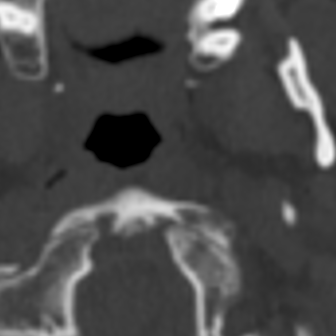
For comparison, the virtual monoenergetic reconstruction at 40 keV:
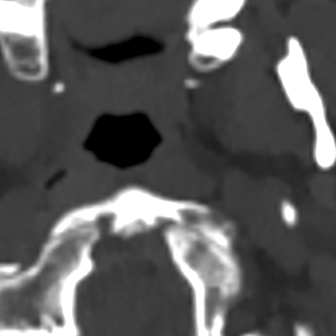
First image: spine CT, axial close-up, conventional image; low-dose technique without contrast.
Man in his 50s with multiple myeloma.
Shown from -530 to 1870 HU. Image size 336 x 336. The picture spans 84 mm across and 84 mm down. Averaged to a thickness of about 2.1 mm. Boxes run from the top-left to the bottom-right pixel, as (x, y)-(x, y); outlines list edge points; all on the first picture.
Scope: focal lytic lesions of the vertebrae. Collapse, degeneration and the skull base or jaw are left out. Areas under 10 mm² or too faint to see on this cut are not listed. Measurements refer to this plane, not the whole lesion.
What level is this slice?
The slice passes through C1.
The vertebra's cross-section is at (52, 189)-(231, 247).
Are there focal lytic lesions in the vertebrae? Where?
No focal lytic lesion is marked on this image.